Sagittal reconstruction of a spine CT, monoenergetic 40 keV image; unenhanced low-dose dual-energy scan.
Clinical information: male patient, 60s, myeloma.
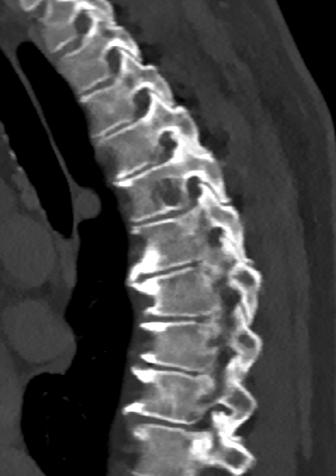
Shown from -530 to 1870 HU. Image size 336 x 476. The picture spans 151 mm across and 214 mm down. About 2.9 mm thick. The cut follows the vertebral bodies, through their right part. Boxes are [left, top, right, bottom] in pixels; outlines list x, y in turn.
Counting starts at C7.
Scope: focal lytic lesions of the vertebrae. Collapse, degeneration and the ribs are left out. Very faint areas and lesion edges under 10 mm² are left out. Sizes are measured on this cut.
Vertebrae in view: C7 to T10.
Vertebrae:
C7: [20, 0, 41, 10]; T1: [41, 0, 114, 51]; T2: [59, 11, 140, 91]; T3: [83, 50, 173, 135]; T4: [98, 93, 203, 177]; T5: [118, 136, 229, 221]; T6: [130, 184, 250, 277]; T7: [131, 238, 259, 323]; T8: [141, 306, 262, 374]; T9: [124, 359, 255, 439]; T10: [133, 413, 253, 475]
Lesions:
| Label | Size on this cut | Position |
|---|---|---|
| focal osteolytic lesion | 15 by 12 mm | [150, 178, 180, 205] |